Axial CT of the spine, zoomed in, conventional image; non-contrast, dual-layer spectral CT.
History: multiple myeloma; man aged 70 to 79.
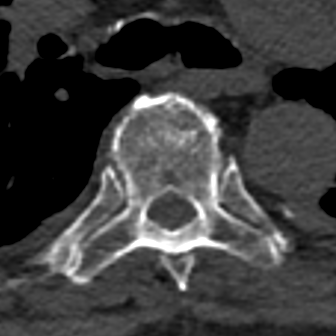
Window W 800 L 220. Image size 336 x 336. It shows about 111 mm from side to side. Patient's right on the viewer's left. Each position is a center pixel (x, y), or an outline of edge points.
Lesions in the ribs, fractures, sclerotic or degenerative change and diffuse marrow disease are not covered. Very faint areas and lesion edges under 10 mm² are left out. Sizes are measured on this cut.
The slice lies in the thoracic spine.
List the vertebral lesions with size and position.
No lytic lesion is recorded on this cut.